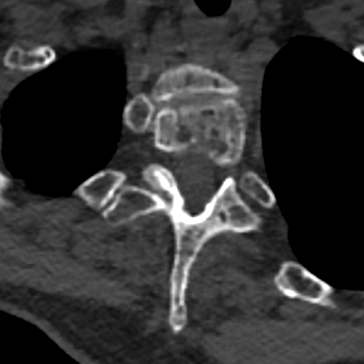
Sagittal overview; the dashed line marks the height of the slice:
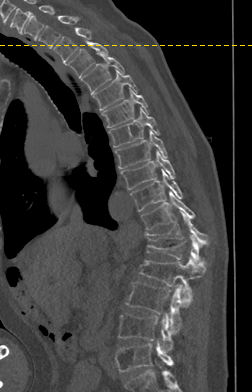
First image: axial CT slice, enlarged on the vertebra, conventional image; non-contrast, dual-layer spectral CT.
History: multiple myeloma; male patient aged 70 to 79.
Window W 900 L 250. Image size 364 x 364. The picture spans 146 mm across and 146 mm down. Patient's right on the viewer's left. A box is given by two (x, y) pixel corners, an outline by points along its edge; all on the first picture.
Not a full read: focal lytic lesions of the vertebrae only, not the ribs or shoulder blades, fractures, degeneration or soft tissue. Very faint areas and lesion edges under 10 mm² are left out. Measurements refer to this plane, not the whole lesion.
The slice cuts parts of T1, T2 and T3.
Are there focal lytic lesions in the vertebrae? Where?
Focal lytic lesion, 7 mm, at (177, 125)-(191, 141). Focal lytic lesion, 11 mm, at (206, 128)-(227, 153).
In all, two focal lytic lesions on this image. Largest: 11 mm.